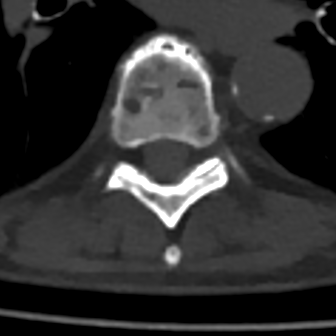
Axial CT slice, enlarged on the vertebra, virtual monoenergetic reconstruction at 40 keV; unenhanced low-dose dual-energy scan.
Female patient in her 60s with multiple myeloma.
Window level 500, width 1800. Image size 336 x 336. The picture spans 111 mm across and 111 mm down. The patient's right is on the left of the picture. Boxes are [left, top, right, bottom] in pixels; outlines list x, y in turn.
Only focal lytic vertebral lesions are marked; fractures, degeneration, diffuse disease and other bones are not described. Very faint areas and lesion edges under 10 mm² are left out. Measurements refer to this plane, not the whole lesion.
Region: thoracic spine.
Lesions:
| Label | Size on this cut | Position |
|---|---|---|
| focal osteolytic lesion | 6 x 4 mm | [123, 97, 139, 112] |
| focal osteolytic lesion | 6 x 3 mm | [177, 79, 196, 87] |